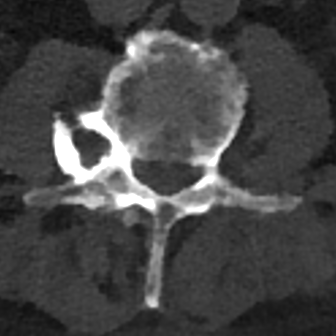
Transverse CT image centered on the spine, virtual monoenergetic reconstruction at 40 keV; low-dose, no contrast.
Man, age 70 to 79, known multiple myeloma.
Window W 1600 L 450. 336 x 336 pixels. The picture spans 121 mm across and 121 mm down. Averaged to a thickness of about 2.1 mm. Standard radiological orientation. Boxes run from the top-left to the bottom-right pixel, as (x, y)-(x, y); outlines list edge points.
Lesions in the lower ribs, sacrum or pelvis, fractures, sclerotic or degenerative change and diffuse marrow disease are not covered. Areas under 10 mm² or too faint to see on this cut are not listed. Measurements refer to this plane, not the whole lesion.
The slice lies in the lumbar spine.
The vertebra's cross-section is at (25, 31)-(297, 306).
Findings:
Focal osteolytic lesion, 15 mm, at (118, 77)-(141, 114). Focal osteolytic lesion, 6 mm, at (161, 204)-(171, 221).
Total: two focal osteolytic lesions. Largest: 15 mm.